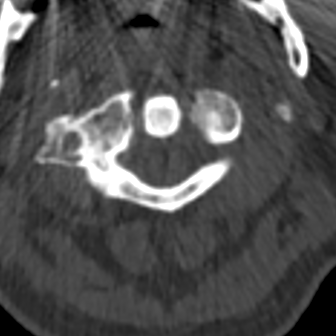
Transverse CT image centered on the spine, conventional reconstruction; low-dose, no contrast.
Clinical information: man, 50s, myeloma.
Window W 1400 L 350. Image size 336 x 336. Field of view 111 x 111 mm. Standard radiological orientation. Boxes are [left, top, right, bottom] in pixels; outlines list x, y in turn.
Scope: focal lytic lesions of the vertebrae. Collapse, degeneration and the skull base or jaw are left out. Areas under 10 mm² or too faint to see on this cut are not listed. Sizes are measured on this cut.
Levels in the slice: C1 and C2.
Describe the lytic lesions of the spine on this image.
No focal lytic lesion is marked on this image.